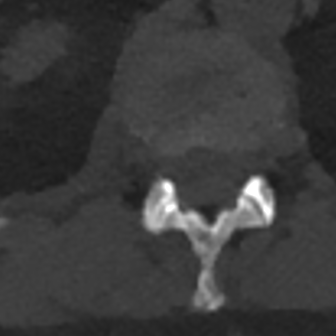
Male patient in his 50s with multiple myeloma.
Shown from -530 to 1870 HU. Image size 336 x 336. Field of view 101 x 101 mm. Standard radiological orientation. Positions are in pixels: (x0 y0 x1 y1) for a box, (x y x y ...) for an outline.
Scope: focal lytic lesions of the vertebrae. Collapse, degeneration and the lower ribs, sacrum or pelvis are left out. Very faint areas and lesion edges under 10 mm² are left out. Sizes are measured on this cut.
Transverse CT image centered on the spine, 40 keV virtual monoenergetic image; non-contrast, dual-layer spectral CT.
Thoracic and lumbar spine.
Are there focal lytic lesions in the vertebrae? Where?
No focal lytic lesion is marked on this image.